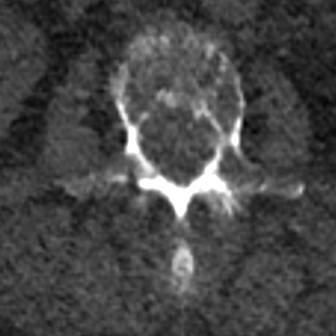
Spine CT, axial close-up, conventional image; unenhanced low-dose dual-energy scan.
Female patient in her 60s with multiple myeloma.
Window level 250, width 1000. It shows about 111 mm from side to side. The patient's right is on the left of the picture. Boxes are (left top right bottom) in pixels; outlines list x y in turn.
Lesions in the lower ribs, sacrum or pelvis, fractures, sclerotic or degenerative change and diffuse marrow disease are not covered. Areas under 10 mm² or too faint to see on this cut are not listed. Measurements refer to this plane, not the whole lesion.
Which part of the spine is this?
Lumbar spine.
The slice cuts parts of L1 and L2.
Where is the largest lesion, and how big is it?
Lytic lesion, 32 x 14 mm, seen as 4 separate areas, of which the first was measured, outline (129 84 135 84 140 92 153 93 157 100 167 107 180 107 189 111 197 122 205 119 212 126 212 132 205 136 191 136 188 133 147 136 143 132 143 123 151 114 143 110 136 114 135 120 131 117), (217 84 236 130), outline (215 55 218 58 217 74 209 85 201 86 199 79 210 70 211 61) and (154 78 171 89).